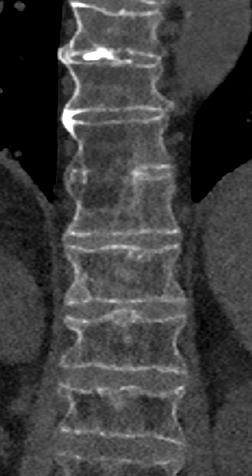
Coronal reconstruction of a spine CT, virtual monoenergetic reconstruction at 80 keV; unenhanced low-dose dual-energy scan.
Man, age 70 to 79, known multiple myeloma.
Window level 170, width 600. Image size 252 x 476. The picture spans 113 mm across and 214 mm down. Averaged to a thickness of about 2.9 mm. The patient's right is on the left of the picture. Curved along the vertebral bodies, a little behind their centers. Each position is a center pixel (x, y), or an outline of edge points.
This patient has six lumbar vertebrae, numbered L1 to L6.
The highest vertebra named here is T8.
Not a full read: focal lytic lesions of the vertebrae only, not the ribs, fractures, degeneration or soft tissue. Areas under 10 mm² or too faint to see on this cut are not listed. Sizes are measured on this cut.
The image shows T8 to L3.
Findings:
2.2 x 1.5 cm lytic lesion, outline (94, 127) (108, 127) (123, 136) (123, 138) (116, 139) (112, 142) (101, 141) (96, 142) (91, 146) (99, 149) (105, 156) (112, 156) (110, 162) (104, 166) (96, 165) (90, 167) (85, 164) (85, 153) (83, 149) (87, 146) (88, 137) (92, 134) (92, 129).
1.7 x 1.2 cm lytic lesion, outline (88, 182) (93, 182) (99, 187) (106, 185) (108, 188) (114, 188) (118, 194) (117, 201) (111, 207) (106, 204) (102, 207) (85, 208) (83, 206) (83, 194).
0.5 x 0.3 cm lytic lesion, at center (123, 220).
0.7 x 0.4 cm lytic lesion, at center (116, 347).
1.3 x 1.0 cm lytic lesion, outline (153, 342) (164, 343) (163, 350) (173, 352) (173, 361) (169, 364) (163, 364) (161, 362) (152, 363) (150, 361) (151, 352) (149, 348).
2.1 x 1.0 cm lytic lesion, outline (73, 393) (97, 393) (102, 402) (99, 402) (95, 397) (90, 397) (83, 400) (86, 402) (83, 406) (92, 412) (108, 408) (112, 415) (79, 412) (77, 408) (80, 396) (73, 395).
1.1 x 0.5 cm lytic lesion, at center (152, 401).
Partly shown lytic lesion, at center (152, 470).